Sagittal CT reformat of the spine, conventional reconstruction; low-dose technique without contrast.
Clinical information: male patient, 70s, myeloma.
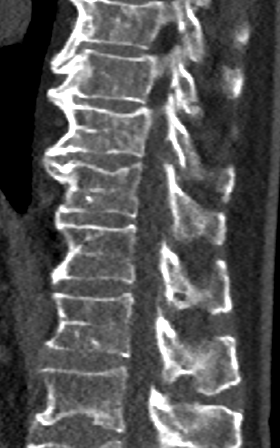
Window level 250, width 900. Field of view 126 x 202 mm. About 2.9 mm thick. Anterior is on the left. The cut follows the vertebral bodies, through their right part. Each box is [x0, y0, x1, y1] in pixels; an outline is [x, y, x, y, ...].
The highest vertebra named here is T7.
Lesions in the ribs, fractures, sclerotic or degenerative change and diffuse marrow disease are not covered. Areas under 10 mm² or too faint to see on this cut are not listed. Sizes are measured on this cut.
Levels shown: T7 to L3.
Recorded lesions:
1.0 x 0.6 cm osteolytic lesion, at [77, 168, 91, 187].